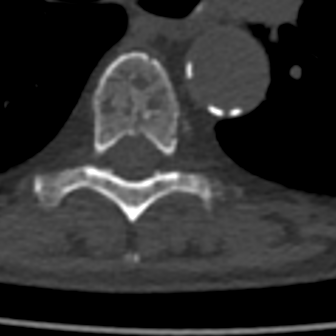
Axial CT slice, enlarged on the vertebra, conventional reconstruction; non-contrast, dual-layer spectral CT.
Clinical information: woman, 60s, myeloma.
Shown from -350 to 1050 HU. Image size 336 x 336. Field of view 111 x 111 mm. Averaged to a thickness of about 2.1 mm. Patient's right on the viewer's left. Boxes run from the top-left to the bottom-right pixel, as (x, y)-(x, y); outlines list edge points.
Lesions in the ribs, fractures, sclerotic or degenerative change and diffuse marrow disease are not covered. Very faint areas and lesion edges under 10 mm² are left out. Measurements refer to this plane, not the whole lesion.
The slice lies in the thoracic spine.
The slice passes through T6.
Vertebra: (35, 50)-(215, 221).
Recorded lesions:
5 mm focal lytic lesion, at (103, 99)-(113, 112). Focal lytic lesion, 6 mm, at (132, 76)-(149, 89). 5 mm focal lytic lesion, at (149, 97)-(162, 109).
In all, three focal lytic lesions on this image.